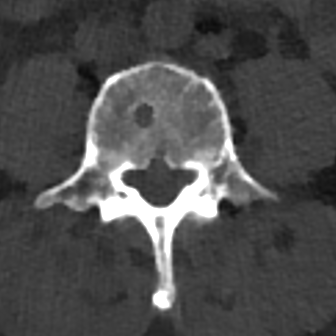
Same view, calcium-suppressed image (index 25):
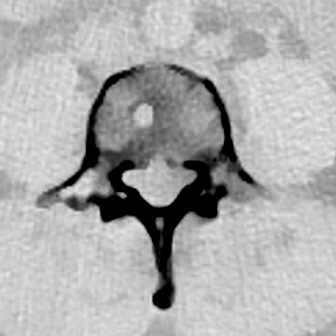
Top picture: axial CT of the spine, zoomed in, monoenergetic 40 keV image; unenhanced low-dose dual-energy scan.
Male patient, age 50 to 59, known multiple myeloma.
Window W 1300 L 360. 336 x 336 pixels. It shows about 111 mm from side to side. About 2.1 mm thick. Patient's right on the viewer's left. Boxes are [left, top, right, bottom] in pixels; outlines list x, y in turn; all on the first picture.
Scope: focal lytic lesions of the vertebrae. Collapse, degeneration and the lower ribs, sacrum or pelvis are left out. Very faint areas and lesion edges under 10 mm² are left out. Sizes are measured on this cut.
Region: lumbar spine.
Lesions:
- 8 by 7 mm focal osteolytic lesion, at [133, 103, 153, 127].